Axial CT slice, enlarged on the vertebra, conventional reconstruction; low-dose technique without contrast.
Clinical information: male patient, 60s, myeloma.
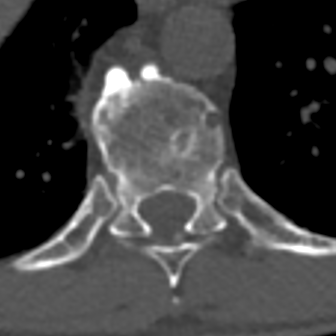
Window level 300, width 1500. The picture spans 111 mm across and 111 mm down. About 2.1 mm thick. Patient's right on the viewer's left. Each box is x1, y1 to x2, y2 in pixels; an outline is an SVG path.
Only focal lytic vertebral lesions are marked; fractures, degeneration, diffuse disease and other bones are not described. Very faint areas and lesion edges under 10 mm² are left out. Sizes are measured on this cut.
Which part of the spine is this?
The slice lies in the thoracic spine.
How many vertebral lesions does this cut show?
One focal lytic lesion.
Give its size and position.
Focal lytic lesion, 5 x 3 mm, at x1=206 y1=113 x2=216 y2=127.